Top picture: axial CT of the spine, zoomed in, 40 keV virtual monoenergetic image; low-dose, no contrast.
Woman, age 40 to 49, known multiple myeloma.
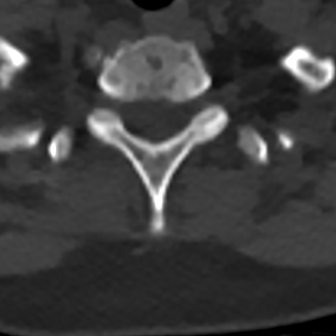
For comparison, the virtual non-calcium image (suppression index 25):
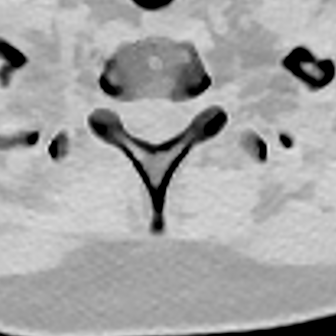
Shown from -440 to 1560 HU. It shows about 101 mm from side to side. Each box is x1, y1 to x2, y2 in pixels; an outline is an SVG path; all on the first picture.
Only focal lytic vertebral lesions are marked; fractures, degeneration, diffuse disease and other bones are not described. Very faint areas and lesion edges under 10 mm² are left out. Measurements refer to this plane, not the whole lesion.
Region: thoracic spine.
Vertebra: x1=87 y1=37 x2=226 y2=230.
Spine lesions on this image:
Osteolytic lesion, 0.5 x 0.4 cm, at x1=146 y1=56 x2=161 y2=68.